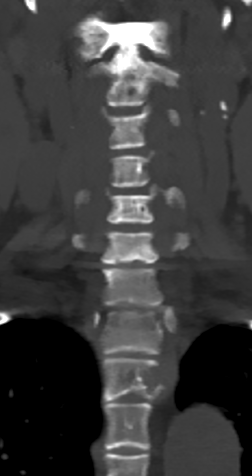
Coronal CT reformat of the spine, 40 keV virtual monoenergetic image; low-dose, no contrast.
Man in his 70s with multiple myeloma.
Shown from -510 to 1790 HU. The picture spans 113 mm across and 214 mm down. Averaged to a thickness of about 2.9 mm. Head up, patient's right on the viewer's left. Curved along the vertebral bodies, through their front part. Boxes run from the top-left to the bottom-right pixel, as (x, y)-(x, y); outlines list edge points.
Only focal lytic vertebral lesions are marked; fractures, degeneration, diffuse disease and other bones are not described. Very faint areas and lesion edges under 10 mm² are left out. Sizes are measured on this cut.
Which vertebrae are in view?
Levels shown: C1 to T4.
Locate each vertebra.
C1: (74, 17)-(167, 58); C2: (92, 38)-(178, 105); C3: (109, 108)-(177, 148); C4: (111, 155)-(147, 187); C5: (77, 189)-(184, 223); C6: (72, 232)-(190, 263); C7: (103, 268)-(162, 305); T1: (100, 311)-(161, 353); T2: (103, 359)-(160, 400); T3: (105, 404)-(150, 448); T4: (106, 454)-(148, 475)
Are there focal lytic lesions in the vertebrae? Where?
Focal lytic lesion, 7 by 4 mm, at (122, 370)-(134, 381).
Focal lytic lesion, 8 by 5 mm, at (143, 369)-(154, 385).